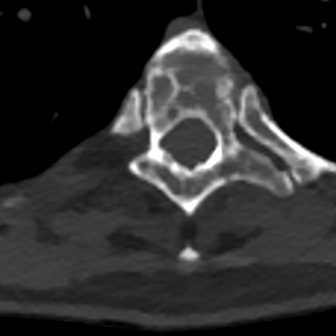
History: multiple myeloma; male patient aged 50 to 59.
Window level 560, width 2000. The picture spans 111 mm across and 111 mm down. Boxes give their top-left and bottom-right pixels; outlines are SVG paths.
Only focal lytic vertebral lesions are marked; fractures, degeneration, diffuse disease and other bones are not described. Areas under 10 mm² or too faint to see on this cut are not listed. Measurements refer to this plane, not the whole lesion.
Axial CT of the spine, zoomed in, virtual monoenergetic reconstruction at 40 keV; low-dose technique without contrast.
Region: thoracic spine.
The slice cuts parts of T4 and T5.
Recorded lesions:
| Finding | Size | Location |
|---|---|---|
| osteolytic lesion | 16 by 10 mm | in 2 parts (size of the first), outline M207 89H211L217 98L215 107L220 110V122L217 125L210 117L207 108L198 102L193 105H184L180 98V93L183 91L196 94Z and x1=153 y1=77 x2=170 y2=96 |